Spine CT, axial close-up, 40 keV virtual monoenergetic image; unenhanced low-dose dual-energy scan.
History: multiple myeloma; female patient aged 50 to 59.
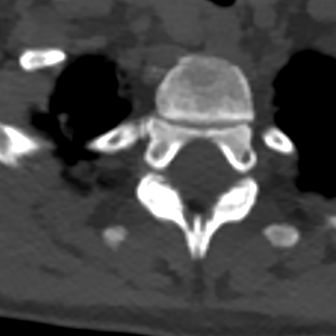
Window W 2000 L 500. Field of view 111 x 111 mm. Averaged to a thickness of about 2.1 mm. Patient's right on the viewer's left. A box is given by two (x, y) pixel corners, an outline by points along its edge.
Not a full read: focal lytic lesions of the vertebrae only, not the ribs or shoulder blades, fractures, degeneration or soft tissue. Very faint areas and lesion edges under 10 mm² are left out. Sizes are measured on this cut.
Region: thoracic spine.
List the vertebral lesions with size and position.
No lytic lesion is recorded on this cut.